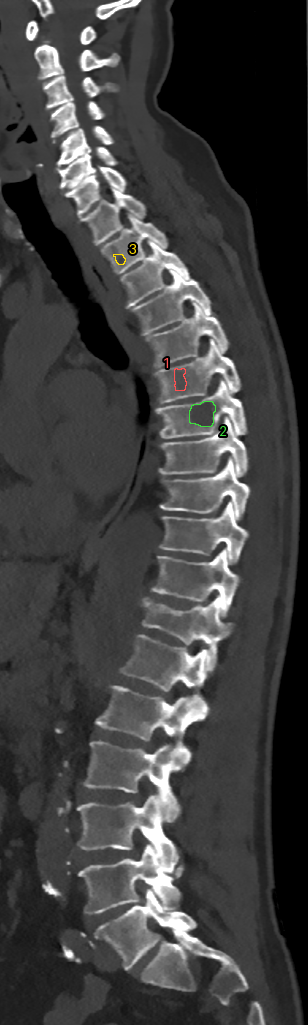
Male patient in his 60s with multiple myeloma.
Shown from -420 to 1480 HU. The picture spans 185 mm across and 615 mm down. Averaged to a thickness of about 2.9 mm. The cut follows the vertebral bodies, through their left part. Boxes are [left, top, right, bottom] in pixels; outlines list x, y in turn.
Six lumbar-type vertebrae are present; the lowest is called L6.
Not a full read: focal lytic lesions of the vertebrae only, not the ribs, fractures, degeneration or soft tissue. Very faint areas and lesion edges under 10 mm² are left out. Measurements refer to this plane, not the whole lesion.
Spine CT, sagittal reformat, virtual monoenergetic reconstruction at 40 keV; low-dose technique without contrast.
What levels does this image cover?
The image shows C1 to L6.
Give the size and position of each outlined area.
1. 13 by 6 mm focal osteolytic lesion, at [175, 369, 185, 389].
2. 18 by 14 mm focal osteolytic lesion, at [190, 402, 214, 425].
3. 7 by 5 mm focal osteolytic lesion, at [114, 255, 124, 263].